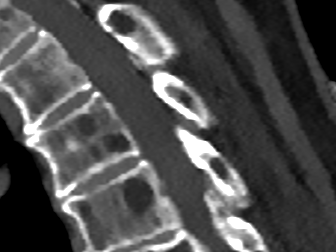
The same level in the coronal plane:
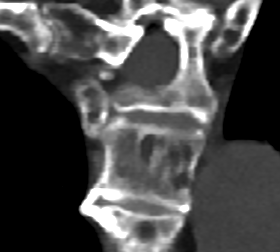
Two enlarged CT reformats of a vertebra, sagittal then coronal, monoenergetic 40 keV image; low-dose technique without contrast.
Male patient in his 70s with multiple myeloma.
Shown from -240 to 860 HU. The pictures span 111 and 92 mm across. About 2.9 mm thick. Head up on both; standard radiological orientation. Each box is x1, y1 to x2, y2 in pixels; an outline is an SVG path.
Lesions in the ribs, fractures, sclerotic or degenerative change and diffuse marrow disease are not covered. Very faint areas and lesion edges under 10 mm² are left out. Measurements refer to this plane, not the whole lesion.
Thoracic spine.
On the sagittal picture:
- Focal osteolytic lesion, partly visible, at x1=0 y1=7 x2=14 y2=20.
- Focal osteolytic lesion, 11 mm, at x1=29 y1=79 x2=52 y2=113.
- Focal osteolytic lesion, 9 mm, at x1=111 y1=10 x2=135 y2=33.
- Focal osteolytic lesion, 10 mm, seen as 2 separate areas, of which the first was measured, x1=68 y1=116 x2=96 y2=142 and x1=103 y1=134 x2=129 y2=151.
- Focal osteolytic lesion, 13 mm, seen as 2 separate areas, of which the first was measured, x1=124 y1=178 x2=153 y2=216 and outline M81 201L90 205L91 214L99 222V233L104 242L101 249H95L88 225L80 216L77 204Z.
- Focal osteolytic lesion, partly visible, at x1=169 y1=242 x2=191 y2=251.
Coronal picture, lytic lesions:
Focal osteolytic lesion, 8 mm, seen as 3 separate areas, of which the first was measured, x1=168 y1=144 x2=193 y2=166, x1=141 y1=136 x2=160 y2=162 and x1=170 y1=169 x2=187 y2=188.
Focal osteolytic lesion, 7 mm, at x1=135 y1=222 x2=155 y2=240.